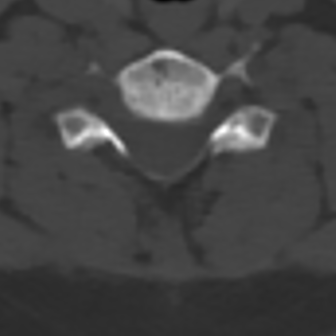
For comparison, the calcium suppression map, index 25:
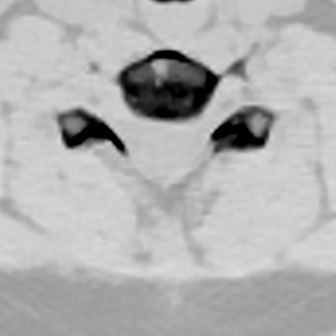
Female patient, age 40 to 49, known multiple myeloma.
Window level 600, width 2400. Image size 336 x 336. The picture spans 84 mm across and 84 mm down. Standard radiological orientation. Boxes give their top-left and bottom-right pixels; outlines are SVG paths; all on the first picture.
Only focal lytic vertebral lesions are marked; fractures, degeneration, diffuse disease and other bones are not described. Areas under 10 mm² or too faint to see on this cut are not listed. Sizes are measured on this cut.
Top picture: axial CT of the spine, zoomed in, virtual monoenergetic reconstruction at 40 keV; unenhanced low-dose dual-energy scan.
Cervical spine.
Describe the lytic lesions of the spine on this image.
No focal lytic lesion is marked on this image.